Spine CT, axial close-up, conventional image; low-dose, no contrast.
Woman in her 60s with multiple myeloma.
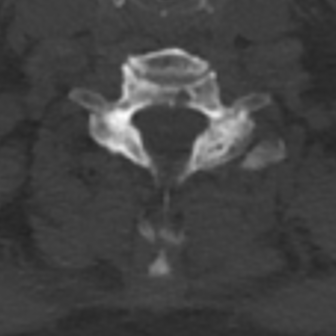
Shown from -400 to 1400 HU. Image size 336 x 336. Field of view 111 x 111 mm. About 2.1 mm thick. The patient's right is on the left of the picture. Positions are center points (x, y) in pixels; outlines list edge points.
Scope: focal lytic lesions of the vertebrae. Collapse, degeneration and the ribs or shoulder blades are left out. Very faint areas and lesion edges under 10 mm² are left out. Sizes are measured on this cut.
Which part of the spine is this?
The slice lies in the cervical and thoracic spine.
The slice cuts parts of C6, C7 and T1.
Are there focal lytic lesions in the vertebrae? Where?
No lytic lesion was outlined on this cut.